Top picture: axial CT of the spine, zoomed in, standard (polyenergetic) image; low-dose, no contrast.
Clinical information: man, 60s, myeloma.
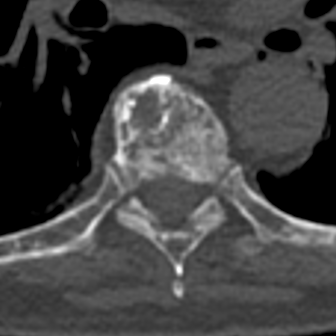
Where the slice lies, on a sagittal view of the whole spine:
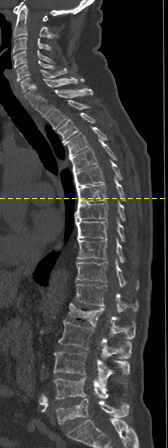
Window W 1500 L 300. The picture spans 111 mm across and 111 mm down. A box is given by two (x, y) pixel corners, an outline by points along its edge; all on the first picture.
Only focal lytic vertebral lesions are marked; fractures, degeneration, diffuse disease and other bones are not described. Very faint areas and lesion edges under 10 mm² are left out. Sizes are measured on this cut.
Levels in the slice: T7 and T8.
Vertebra: (115, 75)-(229, 275).
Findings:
[{"label": "focal osteolytic lesion", "size": "11 by 9 mm", "location": "(132, 94)-(158, 126)", "density": "mean about 30 HU"}]